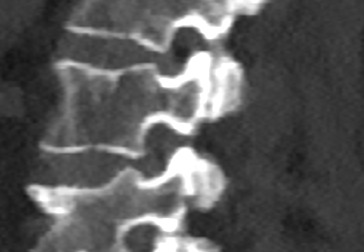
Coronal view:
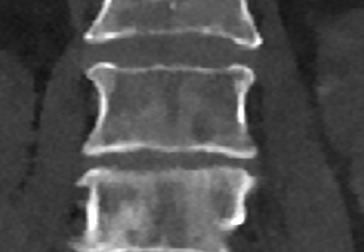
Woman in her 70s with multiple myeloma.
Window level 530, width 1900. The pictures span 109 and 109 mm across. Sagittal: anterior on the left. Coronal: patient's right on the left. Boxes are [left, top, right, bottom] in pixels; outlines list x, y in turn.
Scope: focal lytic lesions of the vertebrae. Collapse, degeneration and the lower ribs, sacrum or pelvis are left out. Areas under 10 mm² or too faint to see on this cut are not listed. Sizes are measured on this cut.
Two enlarged CT reformats of a vertebra, sagittal then coronal, 40 keV virtual monoenergetic image; non-contrast, dual-layer spectral CT.
The pictures show the lumbar spine.
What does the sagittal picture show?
- Focal osteolytic lesion, 9 mm, at [86, 3, 112, 28].
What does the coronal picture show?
- Focal osteolytic lesion, 16 mm, outline [178, 70, 181, 71, 181, 84, 177, 97, 178, 114, 174, 122, 170, 114, 172, 93, 164, 89, 173, 87, 170, 76].
- Focal osteolytic lesion, 7 mm, at [192, 118, 206, 141].